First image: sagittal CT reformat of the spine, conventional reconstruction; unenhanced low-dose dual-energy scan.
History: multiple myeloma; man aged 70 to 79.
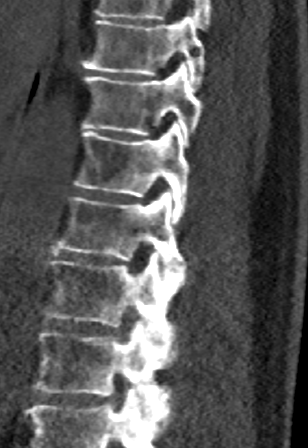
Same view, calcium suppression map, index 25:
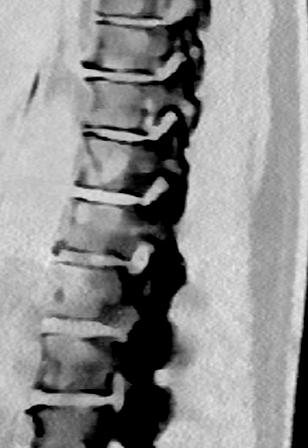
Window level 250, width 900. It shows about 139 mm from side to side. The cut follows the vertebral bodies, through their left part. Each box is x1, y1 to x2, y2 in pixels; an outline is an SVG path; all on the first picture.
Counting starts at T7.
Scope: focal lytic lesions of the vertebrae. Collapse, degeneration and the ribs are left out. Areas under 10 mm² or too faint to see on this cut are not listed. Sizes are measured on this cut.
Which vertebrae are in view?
Vertebrae in view: T7 to L2.
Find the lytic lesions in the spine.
- Focal lytic lesion, partly visible, at x1=128 y1=0 x2=142 y2=13.
- Focal lytic lesion, 5 by 3 mm, at x1=133 y1=43 x2=142 y2=51.
- Focal lytic lesion, 6 by 4 mm, at x1=146 y1=100 x2=156 y2=110.
- Focal lytic lesion, 5 by 3 mm, at x1=146 y1=116 x2=152 y2=127.
- Focal lytic lesion, 22 by 18 mm, at x1=87 y1=140 x2=129 y2=184; about 20 HU inside.
- Focal lytic lesion, 10 by 7 mm, at x1=76 y1=204 x2=91 y2=224; about 20 HU inside.
- Focal lytic lesion, 8 by 4 mm, at x1=46 y1=336 x2=56 y2=352.
- Focal lytic lesion, 8 by 4 mm, at x1=71 y1=342 x2=88 y2=350.